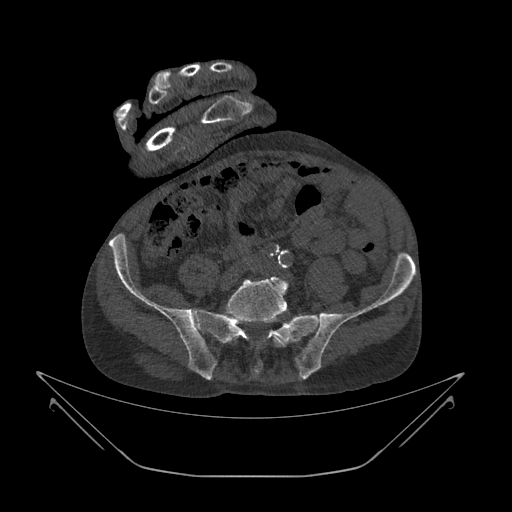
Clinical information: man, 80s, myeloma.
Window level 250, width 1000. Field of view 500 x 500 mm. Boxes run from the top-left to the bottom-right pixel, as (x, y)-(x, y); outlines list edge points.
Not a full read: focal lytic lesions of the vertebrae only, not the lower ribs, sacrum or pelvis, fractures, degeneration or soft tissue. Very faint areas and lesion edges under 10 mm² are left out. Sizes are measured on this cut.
Axial CT slice of the trunk, conventional reconstruction; non-contrast, dual-layer spectral CT.
Region: lumbar spine.
Vertebra: (226, 277)-(287, 346).
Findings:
No lytic lesion was outlined on this cut.